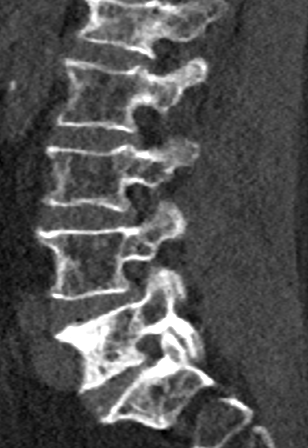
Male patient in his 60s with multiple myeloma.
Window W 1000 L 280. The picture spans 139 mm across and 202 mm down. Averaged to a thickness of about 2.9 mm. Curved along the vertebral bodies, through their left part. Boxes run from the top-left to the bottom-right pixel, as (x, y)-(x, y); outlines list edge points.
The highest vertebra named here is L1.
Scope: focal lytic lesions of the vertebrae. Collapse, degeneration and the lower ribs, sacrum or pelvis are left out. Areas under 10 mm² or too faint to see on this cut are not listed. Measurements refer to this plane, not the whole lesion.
Sagittal reconstruction of a spine CT, standard (polyenergetic) image; low-dose technique without contrast.
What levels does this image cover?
The image shows L1 to L5.
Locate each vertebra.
L1: (77, 0)-(226, 57)
L2: (57, 58)-(206, 131)
L3: (42, 141)-(197, 210)
L4: (36, 201)-(184, 300)
L5: (55, 269)-(204, 391)
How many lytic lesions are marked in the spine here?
Four focal osteolytic lesions.
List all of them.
- Focal osteolytic lesion, 11 x 5 mm, seen as 2 separate areas, of which the first was measured, (101, 6)-(125, 17) and (119, 18)-(132, 29).
- Focal osteolytic lesion, 27 x 16 mm, seen as 2 separate areas, of which the first was measured, outline (125, 81) (138, 82) (136, 88) (126, 94) (126, 100) (115, 108) (119, 112) (119, 115) (111, 118) (92, 119) (88, 102) (81, 100) (81, 90) (86, 86) (92, 91) (95, 89) (100, 90) (98, 110) (101, 115) (104, 115) (108, 96) (119, 84) and (99, 74)-(109, 83); attenuation near 20 HU.
- Focal osteolytic lesion, 28 x 20 mm, outline (73, 154) (86, 158) (87, 168) (95, 174) (99, 171) (101, 157) (110, 157) (115, 175) (111, 187) (115, 191) (113, 193) (93, 193) (90, 197) (65, 199) (66, 185) (75, 183) (70, 171); attenuation near 20 HU.
- Focal osteolytic lesion, 28 x 24 mm, outline (116, 233) (121, 234) (121, 238) (117, 243) (117, 250) (110, 257) (109, 264) (113, 266) (111, 277) (104, 283) (105, 287) (95, 285) (79, 268) (81, 265) (79, 258) (66, 252) (68, 238) (71, 236) (76, 246) (80, 247) (83, 242) (82, 238) (89, 236) (91, 238) (90, 247) (93, 250) (99, 250) (106, 246) (112, 234); attenuation near 10 HU.